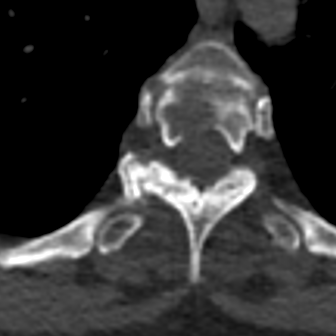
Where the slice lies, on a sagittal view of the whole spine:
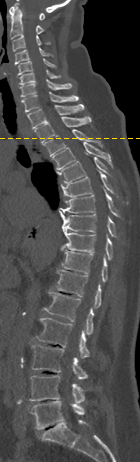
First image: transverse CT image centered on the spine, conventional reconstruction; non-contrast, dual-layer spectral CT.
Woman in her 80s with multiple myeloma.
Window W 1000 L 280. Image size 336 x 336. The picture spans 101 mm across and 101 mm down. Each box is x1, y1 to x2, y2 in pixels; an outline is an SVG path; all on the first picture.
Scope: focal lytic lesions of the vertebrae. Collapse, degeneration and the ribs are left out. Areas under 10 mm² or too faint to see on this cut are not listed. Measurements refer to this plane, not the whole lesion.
Levels in the slice: T3, T4 and T5.
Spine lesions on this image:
[{"label": "osteolytic lesion", "size": "17 x 12 mm", "location": "x1=165 y1=83 x2=211 y2=132"}]